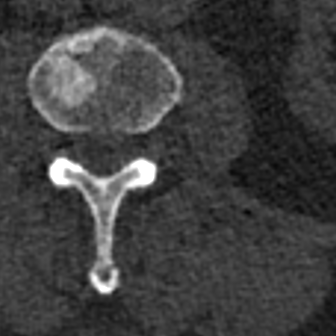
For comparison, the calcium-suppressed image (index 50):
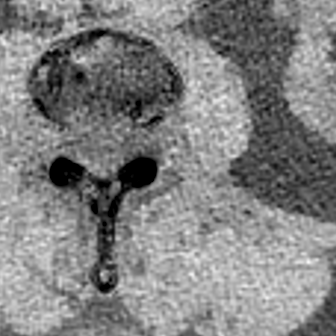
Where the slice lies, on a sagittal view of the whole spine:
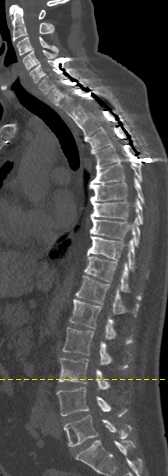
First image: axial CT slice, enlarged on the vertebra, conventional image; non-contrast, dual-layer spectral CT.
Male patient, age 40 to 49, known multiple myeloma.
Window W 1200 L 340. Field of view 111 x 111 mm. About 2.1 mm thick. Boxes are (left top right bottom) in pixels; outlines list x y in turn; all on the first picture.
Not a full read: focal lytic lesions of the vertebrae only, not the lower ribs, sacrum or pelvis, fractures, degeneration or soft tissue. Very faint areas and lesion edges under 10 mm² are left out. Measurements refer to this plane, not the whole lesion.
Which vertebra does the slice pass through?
The slice passes through L3.
L3 lies at (26 28 182 293).
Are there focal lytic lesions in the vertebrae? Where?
No focal lytic lesion is marked on this image.